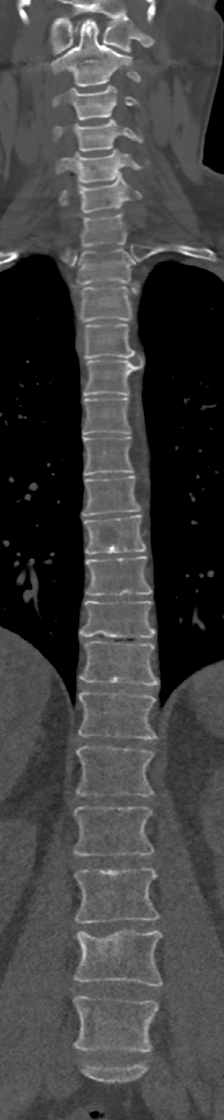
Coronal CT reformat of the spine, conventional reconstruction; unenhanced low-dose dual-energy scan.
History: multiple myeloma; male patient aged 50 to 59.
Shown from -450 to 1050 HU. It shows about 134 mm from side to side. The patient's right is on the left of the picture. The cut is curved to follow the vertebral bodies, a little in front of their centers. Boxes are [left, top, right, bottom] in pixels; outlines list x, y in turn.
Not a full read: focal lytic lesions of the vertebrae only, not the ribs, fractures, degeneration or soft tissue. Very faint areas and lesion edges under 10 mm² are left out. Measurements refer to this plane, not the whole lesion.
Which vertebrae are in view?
Vertebrae in view: C1 to L5.
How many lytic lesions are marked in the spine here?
Six lytic lesions.
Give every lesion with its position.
- Lytic lesion, 10 x 3 mm, at [82, 56, 98, 60].
- Lytic lesion, 22 x 9 mm, at [86, 245, 121, 260].
- Lytic lesion, 7 x 5 mm, at [117, 341, 124, 351].
- Lytic lesion, 13 x 10 mm, at [99, 525, 116, 545].
- Lytic lesion, 5 x 3 mm, at [128, 540, 132, 547].
- Lytic lesion, 8 x 3 mm, at [88, 1024, 93, 1036].